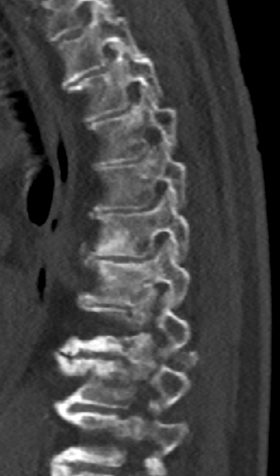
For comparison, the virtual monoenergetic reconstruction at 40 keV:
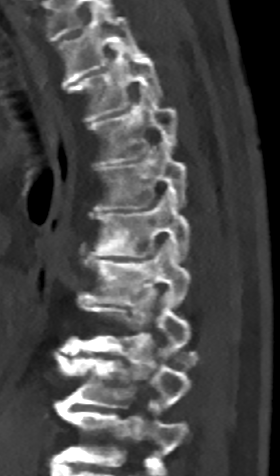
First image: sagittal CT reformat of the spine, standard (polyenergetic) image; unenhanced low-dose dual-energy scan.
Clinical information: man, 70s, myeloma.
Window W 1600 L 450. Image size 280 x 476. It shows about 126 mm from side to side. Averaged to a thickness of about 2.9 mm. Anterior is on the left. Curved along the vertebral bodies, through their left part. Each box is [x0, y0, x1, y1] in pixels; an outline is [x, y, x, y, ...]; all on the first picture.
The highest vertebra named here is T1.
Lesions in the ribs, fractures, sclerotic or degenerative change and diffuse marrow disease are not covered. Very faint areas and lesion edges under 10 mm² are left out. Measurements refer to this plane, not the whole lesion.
Levels shown: T1 to T11.
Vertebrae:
T1: [44, 0, 114, 40]; T2: [59, 4, 142, 85]; T3: [68, 46, 162, 119]; T4: [90, 87, 176, 164]; T5: [96, 143, 185, 209]; T6: [94, 194, 188, 260]; T7: [85, 244, 188, 305]; T8: [61, 292, 190, 355]; T9: [57, 351, 195, 408]; T10: [53, 404, 187, 473]; T11: [50, 458, 157, 475]
Findings:
Osteolytic lesion, 0.8 x 0.4 cm, at [52, 20, 67, 32]. 0.5 x 0.4 cm osteolytic lesion, at [137, 240, 147, 250].
In all, two osteolytic lesions on this image. Largest: 0.8 x 0.4 cm.